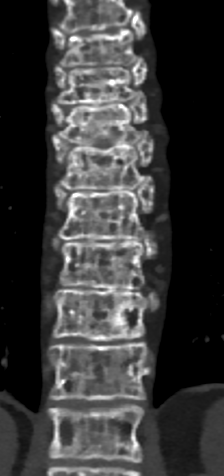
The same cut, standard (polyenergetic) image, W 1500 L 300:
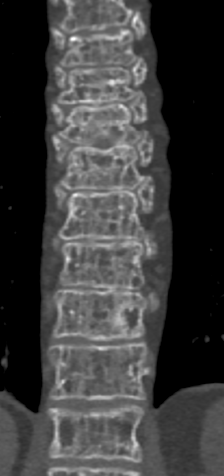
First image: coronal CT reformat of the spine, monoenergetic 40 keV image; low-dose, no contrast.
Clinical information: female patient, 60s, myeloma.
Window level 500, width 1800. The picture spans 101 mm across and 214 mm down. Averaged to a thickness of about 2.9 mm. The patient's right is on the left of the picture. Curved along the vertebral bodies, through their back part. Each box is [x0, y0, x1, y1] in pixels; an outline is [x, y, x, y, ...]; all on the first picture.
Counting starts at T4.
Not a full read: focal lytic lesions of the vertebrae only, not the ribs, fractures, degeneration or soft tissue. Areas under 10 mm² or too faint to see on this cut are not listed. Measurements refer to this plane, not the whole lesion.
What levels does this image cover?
Vertebrae in view: T4 to L2.
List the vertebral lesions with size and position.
- Lytic lesion, partly visible, at [74, 0, 97, 22].
- Lytic lesion, 5 mm, at [77, 87, 85, 98].
- Lytic lesion, 5 mm, at [69, 128, 78, 136].
- Lytic lesion, 7 mm, at [94, 156, 109, 164].
- Lytic lesion, 6 mm, at [126, 168, 132, 179].
- Lytic lesion, 8 mm, at [64, 223, 78, 234].
- Lytic lesion, 10 mm, seen as 2 separate areas, of which the first was measured, [68, 250, 84, 270] and [99, 251, 109, 265].
- Lytic lesion, 9 mm, at [125, 309, 137, 328].
- Lytic lesion, 6 mm, at [64, 380, 75, 391].
- Lytic lesion, 6 mm, at [123, 358, 132, 369].
- Lytic lesion, 12 mm, at [60, 418, 72, 444].
- Lytic lesion, 11 mm, at [110, 419, 130, 440].